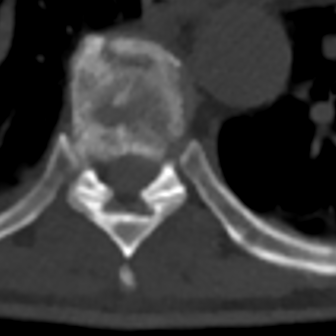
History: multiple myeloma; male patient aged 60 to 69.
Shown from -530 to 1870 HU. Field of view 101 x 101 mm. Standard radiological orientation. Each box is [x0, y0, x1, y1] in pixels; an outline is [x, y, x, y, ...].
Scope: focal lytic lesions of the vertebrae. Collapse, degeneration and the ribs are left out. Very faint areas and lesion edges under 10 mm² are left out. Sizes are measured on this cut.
Axial CT of the spine, zoomed in, 40 keV virtual monoenergetic image; low-dose, no contrast.
The slice lies in the thoracic spine.
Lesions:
No focal lytic lesion is marked on this image.